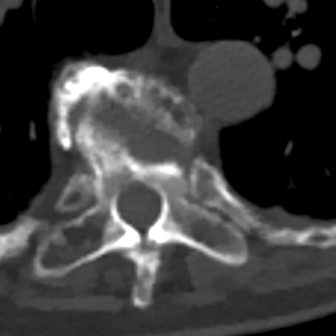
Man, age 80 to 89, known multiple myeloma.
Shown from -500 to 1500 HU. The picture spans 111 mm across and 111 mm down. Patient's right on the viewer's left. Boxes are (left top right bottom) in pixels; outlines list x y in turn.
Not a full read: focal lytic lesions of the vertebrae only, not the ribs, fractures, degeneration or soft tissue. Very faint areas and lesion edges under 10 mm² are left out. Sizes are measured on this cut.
Spine CT, axial close-up, 40 keV virtual monoenergetic image; non-contrast, dual-layer spectral CT.
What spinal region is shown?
Region: thoracic spine.
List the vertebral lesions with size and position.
8 mm focal osteolytic lesion, at (164 100 184 120).